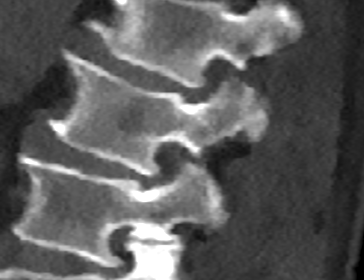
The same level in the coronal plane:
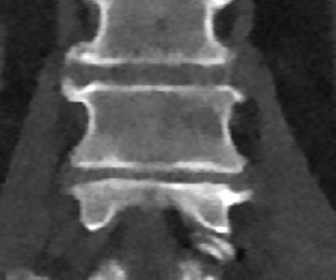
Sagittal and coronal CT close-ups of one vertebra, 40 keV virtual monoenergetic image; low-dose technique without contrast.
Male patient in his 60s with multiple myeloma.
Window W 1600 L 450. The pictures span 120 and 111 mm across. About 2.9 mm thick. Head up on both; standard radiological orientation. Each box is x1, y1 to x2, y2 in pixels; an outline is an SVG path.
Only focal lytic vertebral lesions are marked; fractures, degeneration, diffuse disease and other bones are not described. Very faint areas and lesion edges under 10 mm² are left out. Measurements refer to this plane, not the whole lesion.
Region: lumbar spine.
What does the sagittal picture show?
16 x 11 mm osteolytic lesion, at x1=111 y1=98 x2=146 y2=141.
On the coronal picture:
5 x 3 mm osteolytic lesion, at x1=157 y1=17 x2=167 y2=30. 19 x 10 mm osteolytic lesion, outline M188 104L211 107L212 112L219 117L220 142L214 144L197 128H185L179 122V118L170 115L191 111L193 109Z.
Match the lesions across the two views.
Sagittal x1=111 y1=98 x2=146 y2=141 matches coronal x1=170 y1=104 x2=221 y2=144; AP 12 mm, transverse 17 mm, craniocaudal 14 mm.